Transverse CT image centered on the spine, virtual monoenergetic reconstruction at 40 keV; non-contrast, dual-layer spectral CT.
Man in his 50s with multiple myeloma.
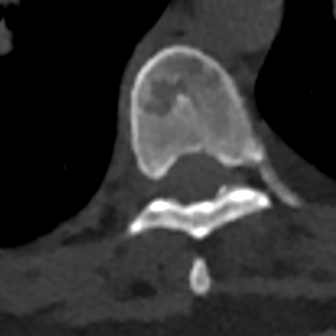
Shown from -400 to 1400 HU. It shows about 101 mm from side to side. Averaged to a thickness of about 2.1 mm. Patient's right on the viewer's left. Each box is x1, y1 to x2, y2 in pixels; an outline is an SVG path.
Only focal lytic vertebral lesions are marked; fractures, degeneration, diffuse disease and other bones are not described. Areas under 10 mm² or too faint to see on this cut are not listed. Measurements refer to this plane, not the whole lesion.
The slice lies in the thoracic spine.
Vertebra: x1=129 y1=46 x2=269 y2=237.
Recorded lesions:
- Lytic lesion, 22 x 9 mm, outline M178 59L199 60L202 72L190 78L184 90L170 95L169 109L163 115L148 112L145 105L154 104L151 83L165 82L174 85L182 77L177 66Z.
- Lytic lesion, 5 x 3 mm, at x1=206 y1=72 x2=218 y2=86.